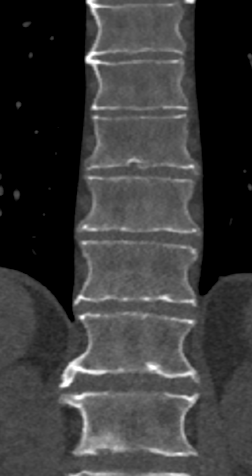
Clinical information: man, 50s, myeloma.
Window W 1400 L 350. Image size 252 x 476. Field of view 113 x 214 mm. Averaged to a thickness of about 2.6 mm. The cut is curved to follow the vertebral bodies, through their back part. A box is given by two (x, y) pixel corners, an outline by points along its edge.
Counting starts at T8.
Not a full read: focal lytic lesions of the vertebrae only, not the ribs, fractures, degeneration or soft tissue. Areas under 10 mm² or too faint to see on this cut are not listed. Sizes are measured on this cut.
Coronal CT reformat of the spine, conventional image; non-contrast, dual-layer spectral CT.
Vertebrae in view: T8 to L3.
Recorded lesions:
Lytic lesion, 0.8 x 0.6 cm, at (112, 208)-(125, 221).